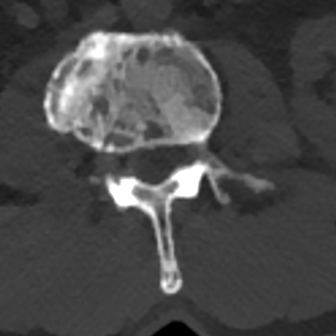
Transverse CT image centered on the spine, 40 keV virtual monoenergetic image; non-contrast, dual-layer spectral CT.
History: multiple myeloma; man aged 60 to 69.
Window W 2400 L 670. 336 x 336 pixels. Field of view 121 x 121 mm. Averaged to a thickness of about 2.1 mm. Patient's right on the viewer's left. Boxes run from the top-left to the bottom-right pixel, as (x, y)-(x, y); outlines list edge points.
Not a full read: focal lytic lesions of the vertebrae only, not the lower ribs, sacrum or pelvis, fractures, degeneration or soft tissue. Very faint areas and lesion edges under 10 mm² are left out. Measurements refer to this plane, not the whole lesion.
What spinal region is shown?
The slice lies in the lumbar spine.
Level: L3.
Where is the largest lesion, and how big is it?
9 mm focal lytic lesion, at (104, 133)-(129, 146).
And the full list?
- 6 mm focal lytic lesion, at (95, 98)-(108, 113).
- 9 mm focal lytic lesion, at (104, 133)-(129, 146).
- 5 mm focal lytic lesion, at (136, 49)-(149, 62).
- 7 mm focal lytic lesion, at (144, 122)-(162, 139).